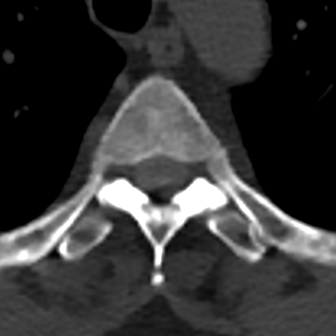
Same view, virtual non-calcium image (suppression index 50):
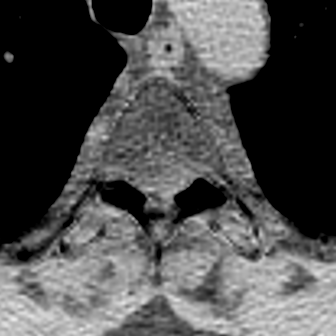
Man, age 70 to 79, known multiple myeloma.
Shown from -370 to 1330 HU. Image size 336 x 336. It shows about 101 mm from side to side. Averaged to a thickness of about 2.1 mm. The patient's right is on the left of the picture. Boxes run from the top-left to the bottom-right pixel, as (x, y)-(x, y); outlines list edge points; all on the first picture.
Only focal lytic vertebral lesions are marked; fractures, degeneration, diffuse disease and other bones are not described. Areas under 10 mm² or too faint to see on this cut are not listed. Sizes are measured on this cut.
Top picture: axial CT slice, enlarged on the vertebra, monoenergetic 40 keV image; non-contrast, dual-layer spectral CT.
The slice lies in the thoracic spine.
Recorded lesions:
No focal lytic lesion is marked on this image.